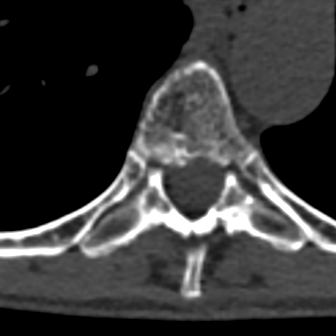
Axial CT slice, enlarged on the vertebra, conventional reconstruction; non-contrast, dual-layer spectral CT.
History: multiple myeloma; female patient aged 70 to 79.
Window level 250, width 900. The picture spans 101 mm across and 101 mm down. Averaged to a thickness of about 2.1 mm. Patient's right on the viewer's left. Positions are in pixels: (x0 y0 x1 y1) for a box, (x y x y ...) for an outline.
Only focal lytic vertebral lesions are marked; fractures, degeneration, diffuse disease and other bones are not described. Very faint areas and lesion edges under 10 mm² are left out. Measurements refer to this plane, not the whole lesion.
The slice lies in the thoracic spine.
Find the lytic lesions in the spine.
| Finding | Size | Location |
|---|---|---|
| osteolytic lesion | 12 x 7 mm, about 0 HU inside | outline (173 91 183 93 180 100 183 107 181 128 165 125 164 121 170 109 167 106 159 108 162 97) |